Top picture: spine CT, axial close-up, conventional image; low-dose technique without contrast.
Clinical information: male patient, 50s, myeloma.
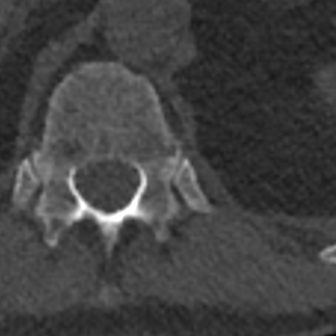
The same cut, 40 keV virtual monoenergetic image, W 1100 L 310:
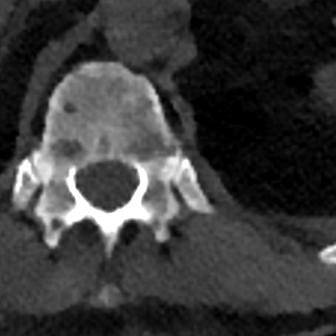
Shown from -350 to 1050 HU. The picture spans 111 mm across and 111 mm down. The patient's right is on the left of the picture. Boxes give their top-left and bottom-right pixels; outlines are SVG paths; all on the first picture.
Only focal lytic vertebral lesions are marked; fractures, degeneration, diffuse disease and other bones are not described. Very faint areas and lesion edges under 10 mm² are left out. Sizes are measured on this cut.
Thoracic spine.
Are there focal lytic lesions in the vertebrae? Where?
Lytic lesion, 10 mm, at x1=52 y1=139 x2=82 y2=156. 12 mm lytic lesion, outline M151 136H156L168 153L160 156L156 151L147 159H143L137 151L132 149V146L144 145Z.
In all, two lytic lesions on this image. Largest: 12 mm.